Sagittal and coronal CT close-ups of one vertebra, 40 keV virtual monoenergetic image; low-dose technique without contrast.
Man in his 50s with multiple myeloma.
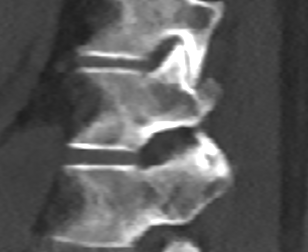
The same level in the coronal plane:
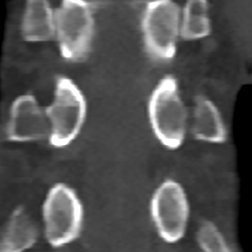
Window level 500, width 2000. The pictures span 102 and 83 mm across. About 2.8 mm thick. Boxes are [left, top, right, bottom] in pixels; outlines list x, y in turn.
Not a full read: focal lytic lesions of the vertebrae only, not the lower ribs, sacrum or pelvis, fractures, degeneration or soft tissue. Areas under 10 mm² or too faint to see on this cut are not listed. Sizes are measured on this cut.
Thoracic and lumbar spine.
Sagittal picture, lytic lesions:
Focal lytic lesion, 13 x 7 mm, outline [153, 89, 163, 89, 167, 92, 177, 91, 190, 98, 179, 99, 169, 109, 161, 110, 159, 97, 154, 94].
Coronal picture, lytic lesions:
7 x 3 mm focal lytic lesion, at [66, 107, 76, 126]. 9 x 7 mm focal lytic lesion, at [158, 106, 184, 127].
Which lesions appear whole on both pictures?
The lesion at [153, 89, 190, 110] (sagittal) is the one at [158, 106, 184, 127] (coronal): 12 mm front to back, 9 mm side to side, 7 mm tall.